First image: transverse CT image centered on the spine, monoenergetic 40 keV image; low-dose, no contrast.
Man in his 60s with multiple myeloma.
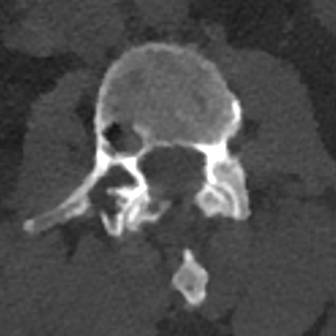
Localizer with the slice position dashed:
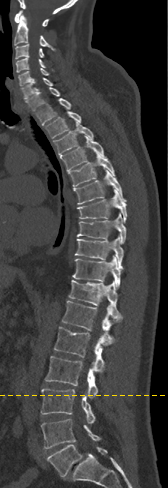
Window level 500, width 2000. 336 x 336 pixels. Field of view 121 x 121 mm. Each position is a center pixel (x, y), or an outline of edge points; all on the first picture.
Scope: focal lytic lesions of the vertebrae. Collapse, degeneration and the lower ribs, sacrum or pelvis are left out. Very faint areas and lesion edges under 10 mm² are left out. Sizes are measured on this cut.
Levels in the slice: L2 and L3.
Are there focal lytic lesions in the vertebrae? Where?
1.8 x 1.2 cm lytic lesion, in 2 parts (size of the first), outline (116, 166) (127, 173) (133, 183) (121, 183) (105, 189) (105, 192) (114, 199) (114, 213) (109, 216) (103, 208) (98, 208) (92, 203) (91, 191) (99, 180) and center (124, 137).
Total: one lytic lesion.